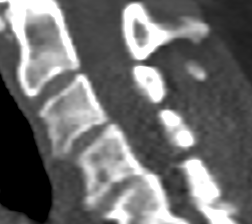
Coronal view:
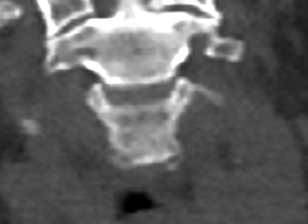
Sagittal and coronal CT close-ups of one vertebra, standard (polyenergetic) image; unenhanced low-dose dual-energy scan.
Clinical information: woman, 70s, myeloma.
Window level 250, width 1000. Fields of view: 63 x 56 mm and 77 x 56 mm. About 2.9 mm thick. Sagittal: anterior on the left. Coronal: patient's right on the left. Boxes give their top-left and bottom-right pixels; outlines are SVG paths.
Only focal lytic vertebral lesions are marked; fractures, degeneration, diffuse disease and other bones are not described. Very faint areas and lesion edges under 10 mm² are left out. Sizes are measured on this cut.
Region: cervical spine.
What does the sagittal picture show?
No lytic lesion was outlined on this cut.
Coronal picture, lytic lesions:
No lytic lesion was outlined on this cut.